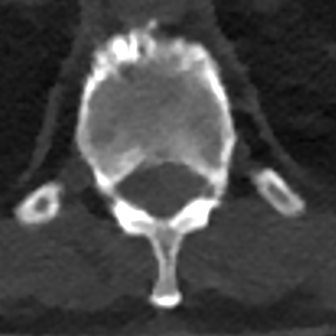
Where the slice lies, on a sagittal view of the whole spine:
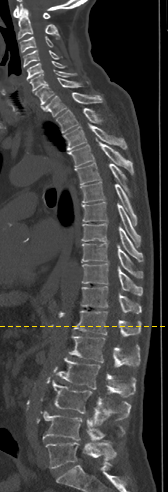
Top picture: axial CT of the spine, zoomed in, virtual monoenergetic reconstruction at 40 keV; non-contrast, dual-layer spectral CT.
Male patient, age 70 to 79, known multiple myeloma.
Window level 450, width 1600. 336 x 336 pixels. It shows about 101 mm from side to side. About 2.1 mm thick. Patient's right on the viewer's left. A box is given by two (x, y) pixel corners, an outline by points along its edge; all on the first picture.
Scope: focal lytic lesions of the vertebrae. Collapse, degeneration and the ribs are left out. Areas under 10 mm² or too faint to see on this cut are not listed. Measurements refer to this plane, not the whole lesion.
The slice passes through T12.
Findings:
No lytic lesion is recorded on this cut.